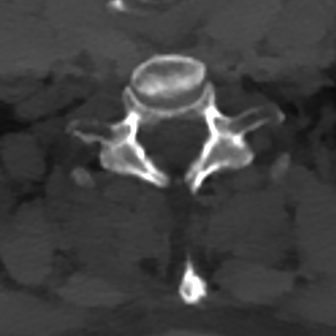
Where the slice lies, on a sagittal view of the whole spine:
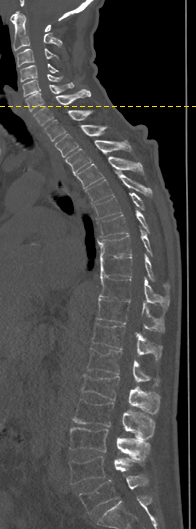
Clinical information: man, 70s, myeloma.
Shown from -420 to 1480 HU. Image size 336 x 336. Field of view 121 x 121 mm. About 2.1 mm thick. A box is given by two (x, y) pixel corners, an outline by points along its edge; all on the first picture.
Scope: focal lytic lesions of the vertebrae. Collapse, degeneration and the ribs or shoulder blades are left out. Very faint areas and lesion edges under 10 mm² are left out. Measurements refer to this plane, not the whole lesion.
First image: spine CT, axial close-up, virtual monoenergetic reconstruction at 40 keV; unenhanced low-dose dual-energy scan.
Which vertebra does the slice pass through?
The slice cuts parts of C6, C7 and T1.
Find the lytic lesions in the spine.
- 1.4 x 0.4 cm lytic lesion, outline (153, 63) (158, 65) (180, 63) (183, 69) (169, 70) (166, 75) (145, 72) (144, 69).